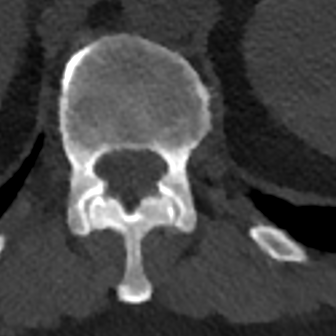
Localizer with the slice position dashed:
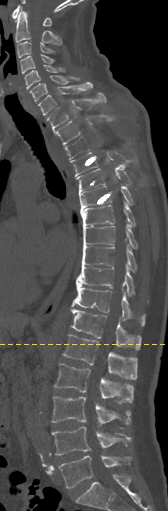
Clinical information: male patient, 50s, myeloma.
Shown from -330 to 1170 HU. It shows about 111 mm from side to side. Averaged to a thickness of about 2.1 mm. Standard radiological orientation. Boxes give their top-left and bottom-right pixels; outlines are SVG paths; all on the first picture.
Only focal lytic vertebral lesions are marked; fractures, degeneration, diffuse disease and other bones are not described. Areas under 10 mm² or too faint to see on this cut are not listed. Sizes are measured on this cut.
Top picture: axial CT of the spine, zoomed in, virtual monoenergetic reconstruction at 40 keV; low-dose, no contrast.
Levels in the slice: T12 and L1.
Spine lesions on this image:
No lytic lesion is recorded on this cut.